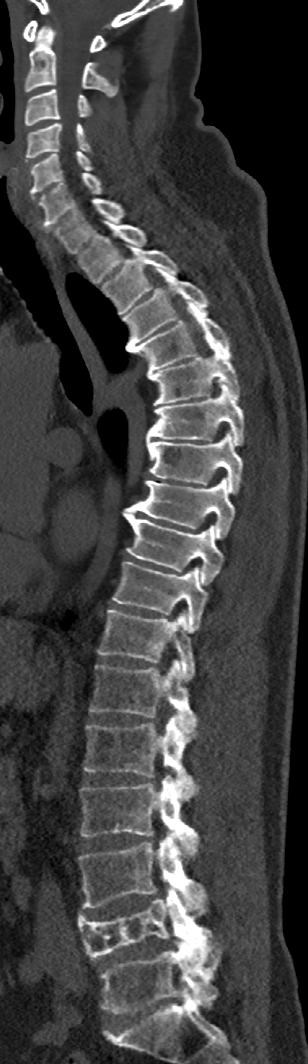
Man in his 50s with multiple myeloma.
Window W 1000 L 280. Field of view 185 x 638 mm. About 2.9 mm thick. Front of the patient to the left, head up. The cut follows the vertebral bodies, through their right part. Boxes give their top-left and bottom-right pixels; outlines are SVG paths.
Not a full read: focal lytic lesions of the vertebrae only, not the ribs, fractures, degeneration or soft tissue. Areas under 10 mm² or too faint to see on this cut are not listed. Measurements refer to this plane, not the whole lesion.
Spine CT, sagittal reformat, conventional image; low-dose technique without contrast.
The image shows C1 to L5.
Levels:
C1: x1=23 y1=21 x2=106 y2=51; C2: x1=25 y1=26 x2=116 y2=95; C3: x1=25 y1=89 x2=89 y2=124; C4: x1=26 y1=123 x2=88 y2=157; C5: x1=30 y1=151 x2=92 y2=194; C6: x1=39 y1=173 x2=102 y2=227; C7: x1=55 y1=198 x2=123 y2=253; T1: x1=78 y1=221 x2=146 y2=283; T2: x1=101 y1=247 x2=177 y2=313; T3: x1=124 y1=270 x2=206 y2=346; T4: x1=128 y1=303 x2=230 y2=375; T5: x1=150 y1=344 x2=238 y2=404; T6: x1=147 y1=384 x2=243 y2=444; T7: x1=147 y1=433 x2=242 y2=493; T8: x1=126 y1=479 x2=234 y2=538; T9: x1=124 y1=512 x2=223 y2=585; T10: x1=113 y1=562 x2=206 y2=632; T11: x1=97 y1=610 x2=195 y2=680; T12: x1=90 y1=660 x2=196 y2=733; L1: x1=85 y1=716 x2=194 y2=798; L2: x1=80 y1=775 x2=198 y2=855; L3: x1=78 y1=834 x2=204 y2=913; L4: x1=78 y1=889 x2=214 y2=959; L5: x1=101 y1=942 x2=219 y2=1013
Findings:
Lytic lesion, 7 x 5 mm, at x1=170 y1=343 x2=178 y2=354.
Lytic lesion, 5 x 3 mm, at x1=175 y1=389 x2=180 y2=396.
Lytic lesion, 13 x 11 mm, at x1=163 y1=447 x2=181 y2=465.
Lytic lesion, 8 x 7 mm, at x1=140 y1=694 x2=152 y2=705.
Lytic lesion, 12 x 9 mm, at x1=98 y1=730 x2=113 y2=748.
Lytic lesion, 13 x 6 mm, seen as 2 separate areas, of which the first was measured, x1=108 y1=925 x2=118 y2=944 and x1=91 y1=938 x2=102 y2=949.
Lytic lesion, 10 x 7 mm, seen as 2 separate areas, of which the first was measured, x1=128 y1=919 x2=139 y2=935 and x1=148 y1=925 x2=156 y2=929.
Lytic lesion, 5 x 3 mm, at x1=111 y1=977 x2=116 y2=984.